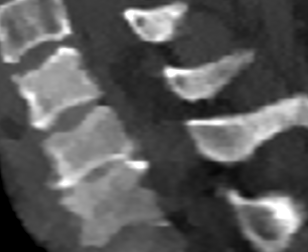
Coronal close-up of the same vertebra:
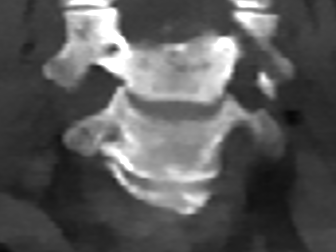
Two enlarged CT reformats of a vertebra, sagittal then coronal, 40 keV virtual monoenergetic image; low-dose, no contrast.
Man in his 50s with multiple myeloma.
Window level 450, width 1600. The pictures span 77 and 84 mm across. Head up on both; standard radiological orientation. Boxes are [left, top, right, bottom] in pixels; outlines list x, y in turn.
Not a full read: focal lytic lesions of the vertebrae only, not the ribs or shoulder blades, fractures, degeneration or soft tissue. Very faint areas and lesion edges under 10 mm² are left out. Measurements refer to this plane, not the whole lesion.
Cervical and thoracic spine.
The pictures are centered on C6. Neighbors in view: C4, C5, C7 and T1.
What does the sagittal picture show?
Partly visible lytic lesion, at [39, 0, 57, 30]. Lytic lesion, partly visible, at [150, 226, 179, 251].
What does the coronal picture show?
No lytic lesion was outlined on this cut.